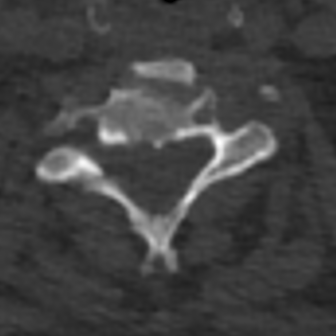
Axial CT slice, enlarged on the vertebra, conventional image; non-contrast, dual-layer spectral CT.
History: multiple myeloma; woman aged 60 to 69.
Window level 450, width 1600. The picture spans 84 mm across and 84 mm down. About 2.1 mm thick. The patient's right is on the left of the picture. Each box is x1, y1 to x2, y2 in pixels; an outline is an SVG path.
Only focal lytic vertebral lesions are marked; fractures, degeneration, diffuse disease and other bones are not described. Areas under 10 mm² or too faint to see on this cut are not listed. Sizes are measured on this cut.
The slice lies in the cervical spine.
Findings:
Lytic lesion, 0.6 x 0.4 cm, at x1=193 y1=107 x2=215 y2=124.
In all, one lytic lesion on this image.